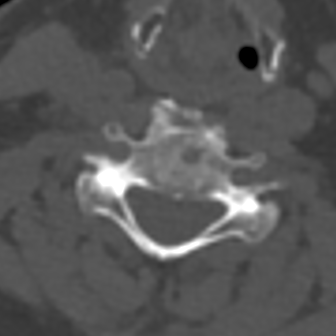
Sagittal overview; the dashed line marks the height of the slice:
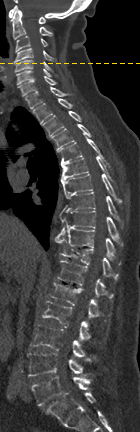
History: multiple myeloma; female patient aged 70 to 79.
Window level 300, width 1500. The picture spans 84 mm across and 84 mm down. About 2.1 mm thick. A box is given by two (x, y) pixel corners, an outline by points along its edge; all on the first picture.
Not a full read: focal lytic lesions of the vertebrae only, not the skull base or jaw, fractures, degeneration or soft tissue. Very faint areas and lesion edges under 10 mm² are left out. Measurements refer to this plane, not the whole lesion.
Top picture: axial CT slice, enlarged on the vertebra, conventional reconstruction; low-dose, no contrast.
Level: C5.
The vertebra's cross-section is at (75, 104)-(280, 260).
Spine lesions on this image:
Focal osteolytic lesion, 5 x 4 mm, at (184, 149)-(201, 163).
Summary: one focal osteolytic lesion.